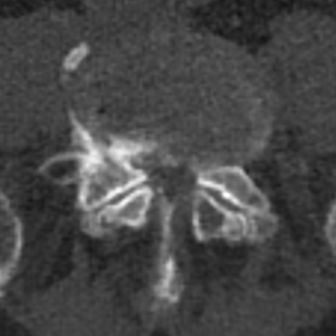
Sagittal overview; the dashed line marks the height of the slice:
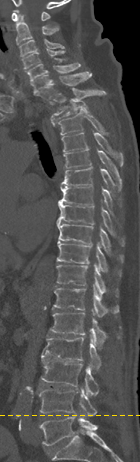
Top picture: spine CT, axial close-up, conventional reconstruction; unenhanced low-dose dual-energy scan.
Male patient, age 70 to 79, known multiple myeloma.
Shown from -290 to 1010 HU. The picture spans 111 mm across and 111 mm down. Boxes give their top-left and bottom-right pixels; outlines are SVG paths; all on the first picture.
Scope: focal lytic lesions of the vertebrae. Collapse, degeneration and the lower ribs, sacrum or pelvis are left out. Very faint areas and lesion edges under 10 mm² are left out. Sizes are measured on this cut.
Levels in the slice: L4 and L5.
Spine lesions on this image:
Lytic lesion, 7 by 6 mm, at x1=202 y1=208 x2=220 y2=228.
Total: one lytic lesion.